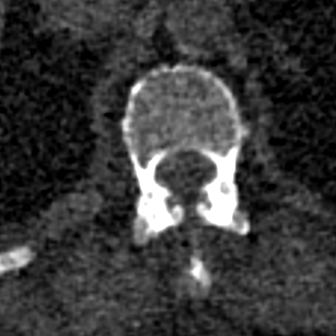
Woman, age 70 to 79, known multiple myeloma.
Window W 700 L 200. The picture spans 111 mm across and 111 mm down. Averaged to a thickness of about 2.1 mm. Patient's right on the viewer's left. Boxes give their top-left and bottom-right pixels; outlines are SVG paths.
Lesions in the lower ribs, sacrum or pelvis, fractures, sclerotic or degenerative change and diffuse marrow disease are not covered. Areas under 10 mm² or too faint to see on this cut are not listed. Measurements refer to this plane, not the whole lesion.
Axial CT of the spine, zoomed in, conventional image; non-contrast, dual-layer spectral CT.
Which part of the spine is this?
The slice lies in the thoracic and lumbar spine.
Levels in the slice: T12 and L1.
L1 lies at x1=123 y1=66 x2=249 y2=240.
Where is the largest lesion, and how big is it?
No focal lytic lesion is marked on this image.